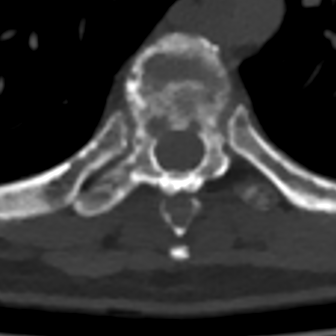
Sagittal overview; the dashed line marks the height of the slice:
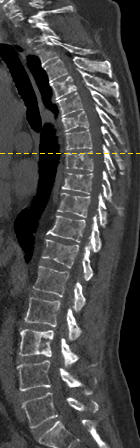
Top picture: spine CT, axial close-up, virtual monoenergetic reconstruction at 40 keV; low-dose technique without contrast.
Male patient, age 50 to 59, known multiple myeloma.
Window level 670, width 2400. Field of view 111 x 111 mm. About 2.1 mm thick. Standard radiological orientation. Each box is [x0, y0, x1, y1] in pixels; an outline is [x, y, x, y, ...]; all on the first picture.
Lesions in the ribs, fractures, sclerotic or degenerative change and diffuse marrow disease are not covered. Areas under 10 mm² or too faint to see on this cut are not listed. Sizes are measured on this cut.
Levels in the slice: T7 and T8.
The vertebra's cross-section is at [77, 36, 265, 215].
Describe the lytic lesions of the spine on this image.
[{"label": "focal osteolytic lesion", "size": "7 x 5 mm", "location": "[148, 119, 167, 134]"}]